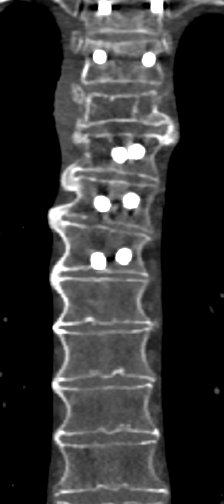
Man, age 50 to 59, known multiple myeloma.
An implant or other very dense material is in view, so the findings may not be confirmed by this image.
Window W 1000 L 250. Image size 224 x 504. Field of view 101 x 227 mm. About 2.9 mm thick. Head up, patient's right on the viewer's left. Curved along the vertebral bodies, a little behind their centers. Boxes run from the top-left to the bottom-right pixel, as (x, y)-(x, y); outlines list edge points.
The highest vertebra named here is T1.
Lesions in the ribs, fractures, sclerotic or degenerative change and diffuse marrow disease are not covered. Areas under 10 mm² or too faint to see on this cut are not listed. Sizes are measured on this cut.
Coronal CT reformat of the spine, conventional reconstruction; non-contrast, dual-layer spectral CT.
Vertebrae in view: T1 to T10.
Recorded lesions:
Lytic lesion, 1.5 x 0.8 cm, seen as 2 separate areas, of which the first was measured, (103, 99)-(131, 117) and (140, 97)-(151, 114).
Lytic lesion, 1.3 x 1.0 cm, at (74, 290)-(97, 311).
Lytic lesion, 0.5 x 0.3 cm, at (125, 347)-(135, 354).
Lytic lesion, 1.9 x 1.1 cm, at (73, 449)-(101, 486).